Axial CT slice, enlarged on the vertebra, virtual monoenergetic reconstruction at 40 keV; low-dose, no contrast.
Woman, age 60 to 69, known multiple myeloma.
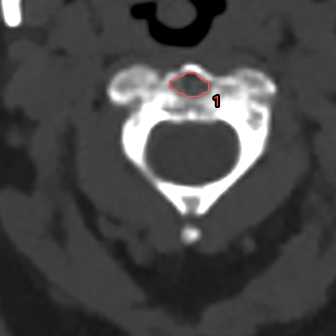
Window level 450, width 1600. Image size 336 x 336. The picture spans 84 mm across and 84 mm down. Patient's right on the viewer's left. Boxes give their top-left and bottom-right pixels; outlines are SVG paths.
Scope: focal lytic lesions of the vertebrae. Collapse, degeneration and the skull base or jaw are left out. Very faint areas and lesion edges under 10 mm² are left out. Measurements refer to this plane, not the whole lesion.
Level: C2.
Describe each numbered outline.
1. Lytic lesion, 1.0 x 0.6 cm, at x1=170 y1=73 x2=207 y2=95.